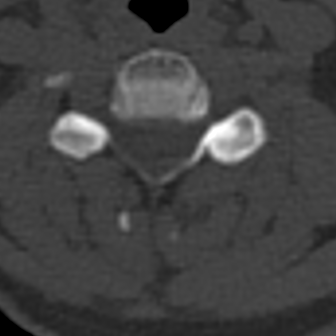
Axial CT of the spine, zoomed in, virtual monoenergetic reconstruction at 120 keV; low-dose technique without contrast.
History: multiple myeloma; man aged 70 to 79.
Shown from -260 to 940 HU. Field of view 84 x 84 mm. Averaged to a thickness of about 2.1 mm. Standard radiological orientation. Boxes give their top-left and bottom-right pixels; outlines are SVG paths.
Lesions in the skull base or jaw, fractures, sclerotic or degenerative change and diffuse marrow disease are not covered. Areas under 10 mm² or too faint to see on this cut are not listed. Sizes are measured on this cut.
Cervical spine.
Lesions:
No lytic lesion is recorded on this cut.